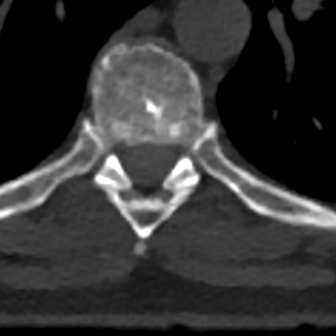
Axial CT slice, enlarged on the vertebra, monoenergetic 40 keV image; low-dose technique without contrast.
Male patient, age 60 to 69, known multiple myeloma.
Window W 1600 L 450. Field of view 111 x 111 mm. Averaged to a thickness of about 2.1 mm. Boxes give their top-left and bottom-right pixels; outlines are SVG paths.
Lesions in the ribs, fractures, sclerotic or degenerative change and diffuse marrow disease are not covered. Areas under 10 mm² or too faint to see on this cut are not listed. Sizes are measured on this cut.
The slice lies in the thoracic spine.
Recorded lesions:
No focal lytic lesion is marked on this image.